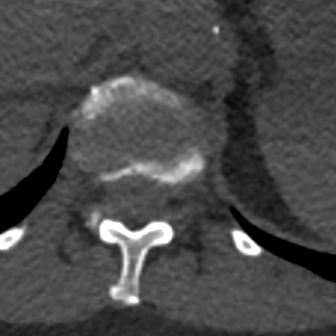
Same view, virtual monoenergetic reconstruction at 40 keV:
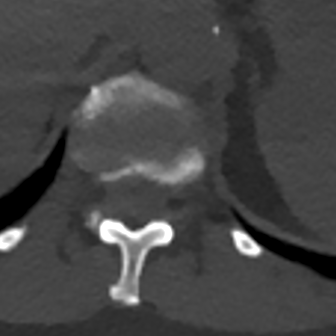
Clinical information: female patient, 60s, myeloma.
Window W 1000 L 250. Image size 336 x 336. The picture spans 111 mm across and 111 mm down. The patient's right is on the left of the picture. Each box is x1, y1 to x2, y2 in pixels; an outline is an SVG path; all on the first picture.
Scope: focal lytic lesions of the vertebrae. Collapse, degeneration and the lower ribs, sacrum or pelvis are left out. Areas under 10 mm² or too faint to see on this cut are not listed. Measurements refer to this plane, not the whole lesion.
First image: axial CT slice, enlarged on the vertebra, conventional image; low-dose, no contrast.
Thoracic and lumbar spine.
Levels in the slice: T12 and L1.
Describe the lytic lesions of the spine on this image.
No lytic lesion is recorded on this cut.